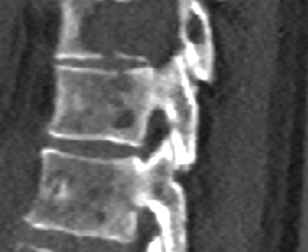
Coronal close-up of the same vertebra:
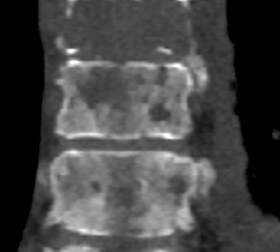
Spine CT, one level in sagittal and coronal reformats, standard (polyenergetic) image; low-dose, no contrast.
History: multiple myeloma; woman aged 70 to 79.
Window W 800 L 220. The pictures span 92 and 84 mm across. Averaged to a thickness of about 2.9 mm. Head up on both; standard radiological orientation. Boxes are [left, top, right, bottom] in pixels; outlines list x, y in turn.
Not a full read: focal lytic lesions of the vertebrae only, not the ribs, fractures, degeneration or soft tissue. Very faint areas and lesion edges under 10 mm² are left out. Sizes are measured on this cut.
The pictures show the thoracic spine.
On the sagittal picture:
Osteolytic lesion, partly visible, outline [100, 0, 175, 0, 175, 27, 142, 36, 133, 43, 131, 53, 119, 51, 106, 57, 84, 48, 79, 39, 82, 17]; about 40 HU inside.
Osteolytic lesion, 0.5 x 0.4 cm, at [189, 21, 201, 38].
Osteolytic lesion, 0.7 x 0.5 cm, at [114, 110, 133, 127].
Osteolytic lesion, 0.4 x 0.3 cm, at [88, 188, 99, 199].
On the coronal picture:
- Osteolytic lesion, partly visible, outline [78, 0, 175, 0, 182, 13, 180, 29, 189, 38, 189, 47, 186, 53, 177, 55, 169, 48, 153, 46, 145, 31, 123, 26, 104, 28, 99, 31, 96, 43, 78, 46, 70, 41, 74, 33, 70, 18]; about 40 HU inside.
- Osteolytic lesion, 1.6 x 1.2 cm, at [77, 67, 127, 108]; about 40 HU inside.
- Osteolytic lesion, 0.7 x 0.5 cm, at [149, 103, 170, 120].
- Osteolytic lesion, 0.5 x 0.2 cm, at [158, 67, 166, 82].
- Osteolytic lesion, 0.5 x 0.5 cm, at [171, 179, 186, 195].
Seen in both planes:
Sagittal [114, 110, 133, 127] matches coronal [149, 103, 170, 120]; AP 6 mm, transverse 6 mm, craniocaudal 5 mm.